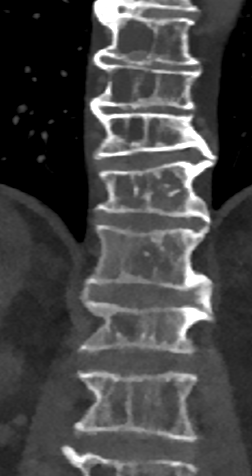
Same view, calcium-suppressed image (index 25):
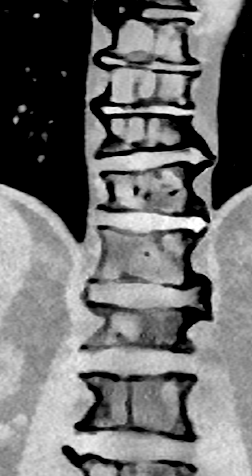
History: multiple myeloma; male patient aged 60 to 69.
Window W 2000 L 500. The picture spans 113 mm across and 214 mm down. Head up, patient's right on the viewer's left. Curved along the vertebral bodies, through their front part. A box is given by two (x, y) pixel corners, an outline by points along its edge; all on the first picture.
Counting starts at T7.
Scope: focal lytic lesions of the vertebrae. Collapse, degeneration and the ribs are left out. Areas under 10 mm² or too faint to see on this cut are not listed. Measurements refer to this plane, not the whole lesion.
Top picture: coronal reconstruction of a spine CT, 40 keV virtual monoenergetic image; non-contrast, dual-layer spectral CT.
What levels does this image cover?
The image shows T7 to L3.
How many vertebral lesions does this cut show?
Nine osteolytic lesions.
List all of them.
30 x 16 mm osteolytic lesion, in 2 parts (size of the first), outline (132, 20) (140, 22) (154, 33) (161, 32) (169, 43) (178, 40) (180, 42) (178, 45) (181, 54) (180, 60) (172, 59) (167, 50) (160, 54) (152, 50) (148, 52) (145, 50) (120, 52) (119, 32) (127, 22) and (164, 22)-(176, 35).
22 x 16 mm osteolytic lesion, in 2 parts (size of the first), (108, 68)-(154, 102) and (162, 74)-(184, 95).
15 x 11 mm osteolytic lesion, in 2 parts (size of the first), (112, 119)-(144, 142) and outline (153, 119) (159, 121) (157, 127) (158, 133) (161, 133) (163, 128) (165, 128) (169, 130) (172, 135) (177, 135) (176, 140) (173, 143) (167, 144) (162, 141) (157, 141) (154, 145) (150, 145) (151, 142) (147, 137) (149, 135) (149, 123).
24 x 17 mm osteolytic lesion, in 2 parts (size of the first), (137, 169)-(187, 210) and (115, 176)-(144, 207).
19 x 17 mm osteolytic lesion, in 2 parts (size of the first), (132, 238)-(172, 279) and (163, 234)-(182, 254).
17 x 13 mm osteolytic lesion, at (110, 313)-(139, 342).
7 x 4 mm osteolytic lesion, at (155, 326)-(163, 341).
22 x 10 mm osteolytic lesion, in 3 parts (size of the first), (156, 380)-(178, 429), (133, 384)-(143, 424) and (112, 398)-(126, 423).
Partly shown osteolytic lesion, at (90, 464)-(115, 475).